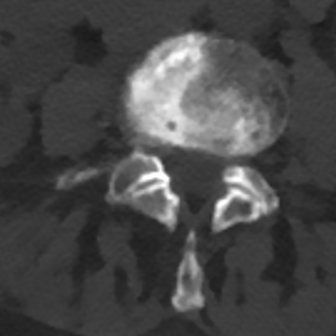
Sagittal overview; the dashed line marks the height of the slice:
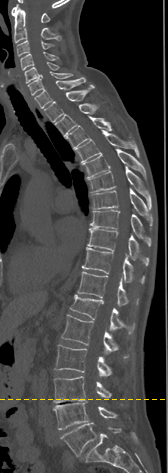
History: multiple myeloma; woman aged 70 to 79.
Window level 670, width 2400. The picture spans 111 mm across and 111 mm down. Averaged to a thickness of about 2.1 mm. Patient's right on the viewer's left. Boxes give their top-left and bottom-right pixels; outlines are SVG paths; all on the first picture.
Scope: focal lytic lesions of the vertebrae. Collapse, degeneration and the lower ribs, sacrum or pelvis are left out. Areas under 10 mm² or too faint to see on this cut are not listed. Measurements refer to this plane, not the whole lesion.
Top picture: axial CT of the spine, zoomed in, 40 keV virtual monoenergetic image; low-dose technique without contrast.
Levels in the slice: L3 and L4.
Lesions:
Osteolytic lesion, 9 mm, at x1=272 y1=89 x2=286 y2=116.
Summary: one osteolytic lesion.